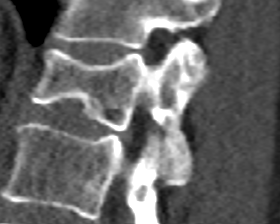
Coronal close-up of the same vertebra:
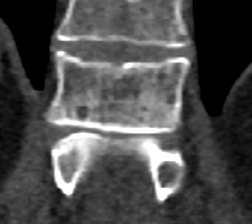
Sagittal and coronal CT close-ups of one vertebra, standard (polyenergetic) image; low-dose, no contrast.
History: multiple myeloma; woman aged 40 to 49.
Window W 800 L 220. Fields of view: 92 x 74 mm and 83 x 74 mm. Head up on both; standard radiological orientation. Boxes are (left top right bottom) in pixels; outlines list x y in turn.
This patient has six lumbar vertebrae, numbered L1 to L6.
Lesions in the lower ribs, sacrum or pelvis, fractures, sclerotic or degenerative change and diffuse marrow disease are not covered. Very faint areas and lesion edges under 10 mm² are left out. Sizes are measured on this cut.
Thoracic and lumbar spine.
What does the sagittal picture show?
- Osteolytic lesion, 6 x 4 mm, at (103 109 120 122).
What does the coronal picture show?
Osteolytic lesion, 4 x 3 mm, at (78 106 86 119).
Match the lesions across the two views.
The lesion at (103 109 120 122) (sagittal) is the one at (78 106 86 119) (coronal): 6 mm front to back, 3 mm side to side, 4 mm tall.